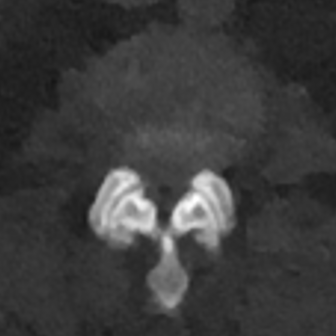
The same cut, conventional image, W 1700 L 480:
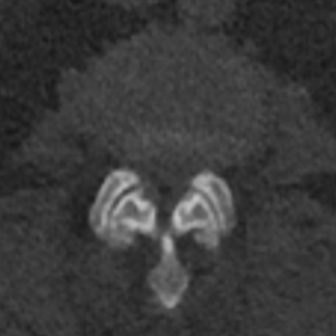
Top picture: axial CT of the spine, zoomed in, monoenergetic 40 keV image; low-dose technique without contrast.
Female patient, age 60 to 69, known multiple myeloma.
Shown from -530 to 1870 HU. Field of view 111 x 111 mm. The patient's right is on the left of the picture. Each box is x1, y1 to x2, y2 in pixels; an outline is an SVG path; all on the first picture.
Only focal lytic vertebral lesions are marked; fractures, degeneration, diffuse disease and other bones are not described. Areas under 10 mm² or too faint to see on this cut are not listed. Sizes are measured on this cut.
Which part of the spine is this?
The slice lies in the lumbar spine.
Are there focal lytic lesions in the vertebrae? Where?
No focal lytic lesion is marked on this image.